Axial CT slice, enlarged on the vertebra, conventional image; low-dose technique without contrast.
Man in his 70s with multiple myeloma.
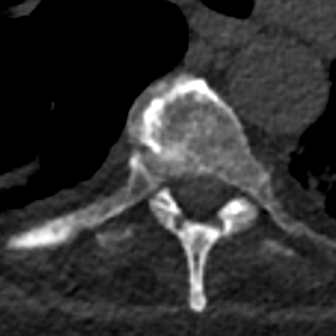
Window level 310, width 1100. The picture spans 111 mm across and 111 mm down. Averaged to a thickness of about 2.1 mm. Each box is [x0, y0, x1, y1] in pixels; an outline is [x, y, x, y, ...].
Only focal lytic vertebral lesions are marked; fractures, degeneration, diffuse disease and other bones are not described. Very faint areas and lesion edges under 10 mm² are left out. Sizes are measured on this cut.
Region: thoracic spine.
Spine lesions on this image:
No lytic lesion is recorded on this cut.